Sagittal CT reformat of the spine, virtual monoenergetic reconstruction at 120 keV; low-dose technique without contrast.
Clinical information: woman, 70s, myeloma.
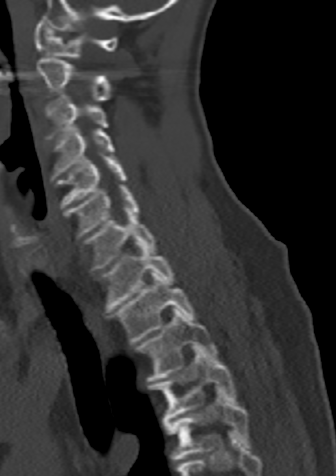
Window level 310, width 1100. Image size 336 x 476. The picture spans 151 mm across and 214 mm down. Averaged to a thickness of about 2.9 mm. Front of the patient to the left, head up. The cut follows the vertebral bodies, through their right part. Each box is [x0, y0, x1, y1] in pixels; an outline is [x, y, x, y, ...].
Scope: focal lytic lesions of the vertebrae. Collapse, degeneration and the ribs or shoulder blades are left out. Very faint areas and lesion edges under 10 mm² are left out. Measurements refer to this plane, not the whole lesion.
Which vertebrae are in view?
The image shows C1 to T6.
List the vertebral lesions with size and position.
1.0 x 0.5 cm focal osteolytic lesion, in 2 parts (size of the first), [175, 326, 193, 342] and [197, 330, 207, 344].